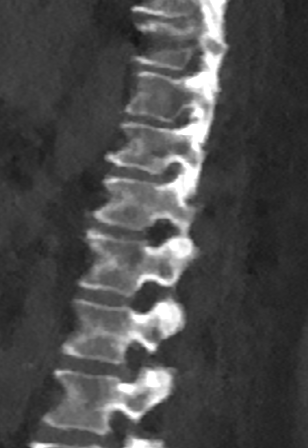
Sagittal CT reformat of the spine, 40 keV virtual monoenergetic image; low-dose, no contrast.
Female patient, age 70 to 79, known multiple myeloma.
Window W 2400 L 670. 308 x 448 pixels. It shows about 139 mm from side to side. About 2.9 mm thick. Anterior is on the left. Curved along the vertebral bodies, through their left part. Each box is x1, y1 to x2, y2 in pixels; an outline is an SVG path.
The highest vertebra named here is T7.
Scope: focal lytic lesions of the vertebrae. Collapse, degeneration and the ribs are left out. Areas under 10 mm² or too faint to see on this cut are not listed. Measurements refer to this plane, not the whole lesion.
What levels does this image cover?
The image shows T7 to L3.
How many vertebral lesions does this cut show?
Three focal osteolytic lesions.
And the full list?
- 1.3 x 0.8 cm focal osteolytic lesion, at x1=164 y1=91 x2=185 y2=116.
- 1.8 x 0.8 cm focal osteolytic lesion, at x1=151 y1=140 x2=190 y2=157.
- 0.9 x 0.7 cm focal osteolytic lesion, at x1=123 y1=251 x2=141 y2=270.